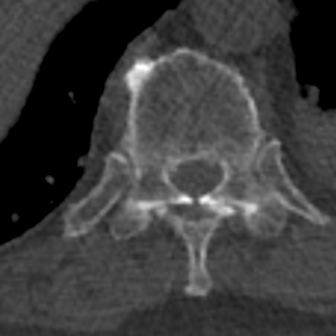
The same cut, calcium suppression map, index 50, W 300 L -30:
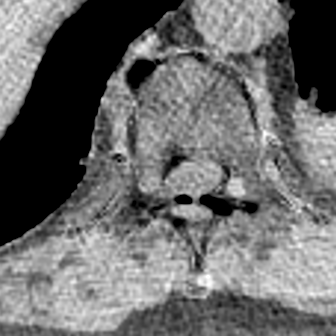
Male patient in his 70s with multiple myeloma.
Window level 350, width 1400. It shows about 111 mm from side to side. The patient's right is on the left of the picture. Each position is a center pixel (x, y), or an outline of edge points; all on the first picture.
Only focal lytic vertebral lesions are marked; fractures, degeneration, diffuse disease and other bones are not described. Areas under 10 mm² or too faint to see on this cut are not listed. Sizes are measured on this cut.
Top picture: axial CT slice, enlarged on the vertebra, conventional reconstruction; non-contrast, dual-layer spectral CT.
Region: thoracic spine.
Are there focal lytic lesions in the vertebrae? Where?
Focal osteolytic lesion, 0.7 x 0.5 cm, at center (150, 181).
Focal osteolytic lesion, 0.6 x 0.5 cm, at center (237, 188).